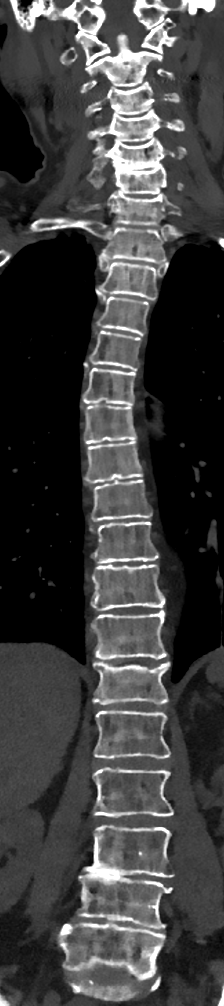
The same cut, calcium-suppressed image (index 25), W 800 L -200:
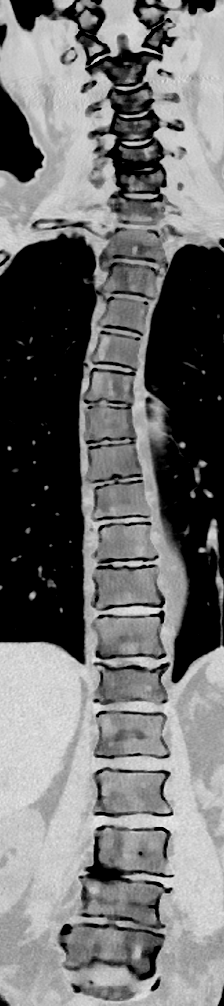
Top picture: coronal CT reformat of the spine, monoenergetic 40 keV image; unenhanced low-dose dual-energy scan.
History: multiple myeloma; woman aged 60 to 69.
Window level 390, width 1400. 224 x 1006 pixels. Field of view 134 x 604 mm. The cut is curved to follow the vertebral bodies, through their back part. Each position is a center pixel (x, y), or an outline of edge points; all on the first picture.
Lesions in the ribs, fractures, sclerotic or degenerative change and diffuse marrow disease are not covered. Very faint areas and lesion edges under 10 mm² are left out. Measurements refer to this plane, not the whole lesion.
Vertebrae in view: C1 to L5.
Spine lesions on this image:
- 6 x 5 mm focal lytic lesion, at center (143, 94).
- 7 x 4 mm focal lytic lesion, at center (147, 152).
- 14 x 5 mm focal lytic lesion, at center (104, 348).
- 8 x 5 mm focal lytic lesion, at center (96, 382).
- 5 x 3 mm focal lytic lesion, at center (98, 512).
- 6 x 4 mm focal lytic lesion, at center (104, 532).
- 9 x 7 mm focal lytic lesion, at center (108, 724).
- 10 x 5 mm focal lytic lesion, at center (106, 797).
- 6 x 3 mm focal lytic lesion, at center (165, 809).
- 14 x 9 mm focal lytic lesion, at center (130, 847).
- 5 x 3 mm focal lytic lesion, at center (93, 890).
- 8 x 7 mm focal lytic lesion, at center (71, 941).
- 7 x 5 mm focal lytic lesion, at center (113, 936).
- 9 x 4 mm focal lytic lesion, at center (135, 953).